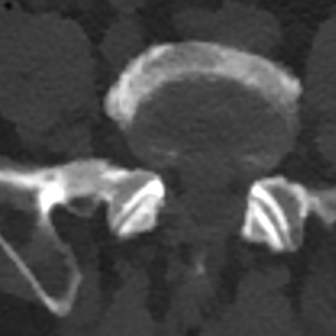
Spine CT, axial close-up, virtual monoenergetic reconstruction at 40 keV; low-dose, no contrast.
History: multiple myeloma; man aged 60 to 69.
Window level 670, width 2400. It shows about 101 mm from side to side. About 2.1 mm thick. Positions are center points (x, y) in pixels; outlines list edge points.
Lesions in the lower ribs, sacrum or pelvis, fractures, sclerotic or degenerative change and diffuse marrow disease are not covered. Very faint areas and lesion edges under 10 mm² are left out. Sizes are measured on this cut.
The slice lies in the lumbar spine.
The slice passes through L5.
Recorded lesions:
No focal lytic lesion is marked on this image.